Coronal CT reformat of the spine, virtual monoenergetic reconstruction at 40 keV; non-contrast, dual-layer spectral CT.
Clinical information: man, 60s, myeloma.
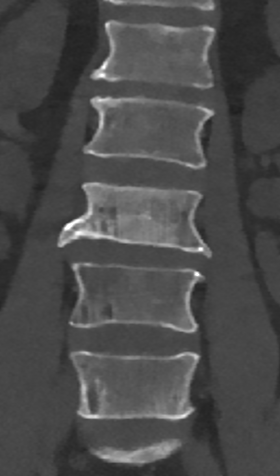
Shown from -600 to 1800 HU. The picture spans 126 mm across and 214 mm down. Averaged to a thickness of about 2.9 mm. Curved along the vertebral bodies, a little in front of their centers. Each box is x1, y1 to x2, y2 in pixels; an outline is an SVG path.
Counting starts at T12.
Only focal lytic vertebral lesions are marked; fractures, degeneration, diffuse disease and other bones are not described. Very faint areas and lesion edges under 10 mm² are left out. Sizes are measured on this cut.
Levels shown: T12 to L5.
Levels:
T12: x1=106 y1=0 x2=213 y2=9
L1: x1=92 y1=21 x2=215 y2=87
L2: x1=84 y1=97 x2=213 y2=167
L3: x1=58 y1=183 x2=211 y2=254
L4: x1=71 y1=262 x2=202 y2=332
L5: x1=71 y1=352 x2=198 y2=419
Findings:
| Finding | Size | Location |
|---|---|---|
| lytic lesion | 0.5 x 0.3 cm | x1=101 y1=306 x2=109 y2=314 |
| lytic lesion | 1.0 x 0.4 cm | x1=88 y1=390 x2=97 y2=412 |